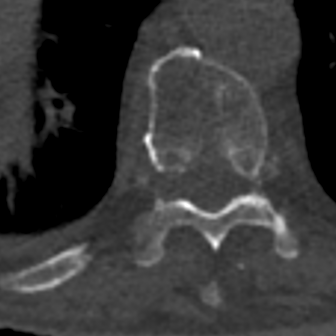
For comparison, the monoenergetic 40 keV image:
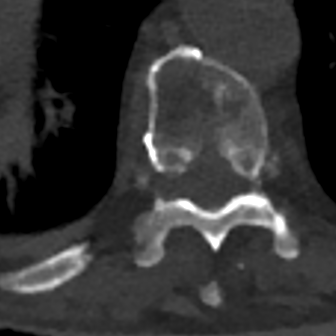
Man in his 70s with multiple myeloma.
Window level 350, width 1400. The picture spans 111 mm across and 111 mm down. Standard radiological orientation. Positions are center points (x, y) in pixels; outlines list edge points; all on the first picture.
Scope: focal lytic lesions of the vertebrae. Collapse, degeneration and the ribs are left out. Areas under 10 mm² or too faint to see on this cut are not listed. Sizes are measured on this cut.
Top picture: transverse CT image centered on the spine, conventional reconstruction; low-dose technique without contrast.
The slice lies in the thoracic spine.
The slice cuts parts of T9 and T10.
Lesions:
Focal lytic lesion, 26 by 19 mm, outline (174, 59) (193, 61) (201, 66) (201, 86) (210, 93) (213, 113) (207, 115) (196, 107) (189, 117) (178, 122) (173, 128) (174, 135) (170, 135) (158, 129) (155, 120) (158, 116) (158, 72) (164, 63).
Focal lytic lesion, 7 by 5 mm, at center (232, 109).